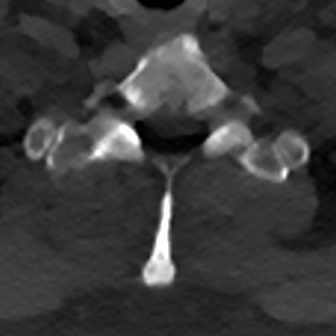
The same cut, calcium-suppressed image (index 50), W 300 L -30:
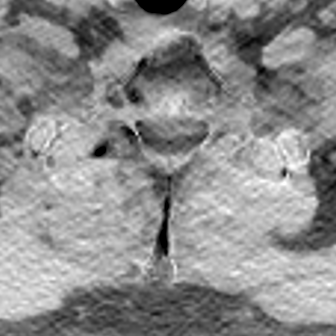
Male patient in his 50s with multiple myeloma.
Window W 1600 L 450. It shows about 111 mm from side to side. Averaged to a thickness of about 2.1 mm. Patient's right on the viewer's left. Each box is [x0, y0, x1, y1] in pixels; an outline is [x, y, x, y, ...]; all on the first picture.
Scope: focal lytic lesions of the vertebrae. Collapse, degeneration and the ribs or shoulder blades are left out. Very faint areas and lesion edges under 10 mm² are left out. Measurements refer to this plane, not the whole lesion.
First image: spine CT, axial close-up, virtual monoenergetic reconstruction at 40 keV; low-dose technique without contrast.
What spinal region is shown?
Region: cervical and thoracic spine.
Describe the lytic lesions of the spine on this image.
No lytic lesion was outlined on this cut.